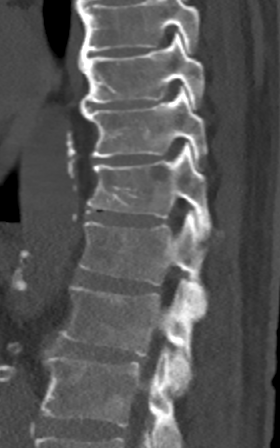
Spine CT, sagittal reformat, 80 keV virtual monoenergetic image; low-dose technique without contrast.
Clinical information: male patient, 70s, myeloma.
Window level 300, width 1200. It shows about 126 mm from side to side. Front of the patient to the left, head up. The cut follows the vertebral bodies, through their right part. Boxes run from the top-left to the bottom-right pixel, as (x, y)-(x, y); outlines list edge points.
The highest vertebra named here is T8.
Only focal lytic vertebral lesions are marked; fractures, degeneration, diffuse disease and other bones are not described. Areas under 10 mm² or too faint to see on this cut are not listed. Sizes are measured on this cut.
Levels shown: T8 to L3.
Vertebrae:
T8: (77, 0)-(200, 55)
T9: (79, 33)-(204, 107)
T10: (81, 88)-(206, 159)
T11: (87, 144)-(210, 236)
T12: (79, 212)-(222, 319)
L1: (61, 280)-(194, 395)
L2: (40, 348)-(182, 447)
L3: (34, 433)-(150, 447)
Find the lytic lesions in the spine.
Focal lytic lesion, 5 x 3 mm, at (105, 173)-(112, 183). 8 x 7 mm focal lytic lesion, at (151, 166)-(168, 180).
In all, two focal lytic lesions on this image. The largest measures 8 x 7 mm.